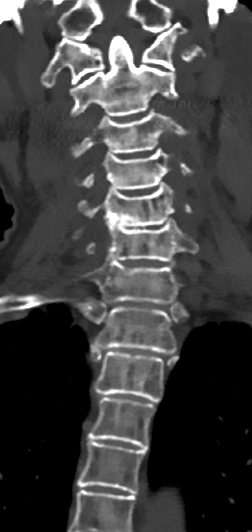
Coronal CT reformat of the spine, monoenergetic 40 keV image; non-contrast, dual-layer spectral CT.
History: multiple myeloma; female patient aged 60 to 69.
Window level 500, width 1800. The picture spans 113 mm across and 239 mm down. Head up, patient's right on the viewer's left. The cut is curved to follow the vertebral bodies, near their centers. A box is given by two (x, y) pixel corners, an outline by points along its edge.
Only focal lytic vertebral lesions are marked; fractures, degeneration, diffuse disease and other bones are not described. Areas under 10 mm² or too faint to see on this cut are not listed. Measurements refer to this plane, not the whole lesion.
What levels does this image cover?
Levels shown: C1 to T5.
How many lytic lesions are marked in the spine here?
Three focal lytic lesions.
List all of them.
- Focal lytic lesion, 0.9 x 0.5 cm, at (137, 120)-(155, 132).
- Focal lytic lesion, 0.7 x 0.3 cm, at (89, 462)-(96, 477).
- Focal lytic lesion, 0.9 x 0.5 cm, at (79, 513)-(98, 526).